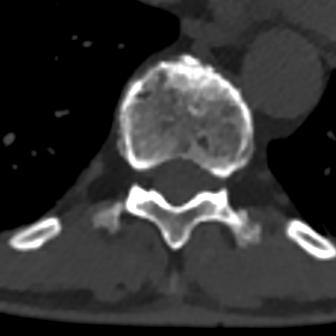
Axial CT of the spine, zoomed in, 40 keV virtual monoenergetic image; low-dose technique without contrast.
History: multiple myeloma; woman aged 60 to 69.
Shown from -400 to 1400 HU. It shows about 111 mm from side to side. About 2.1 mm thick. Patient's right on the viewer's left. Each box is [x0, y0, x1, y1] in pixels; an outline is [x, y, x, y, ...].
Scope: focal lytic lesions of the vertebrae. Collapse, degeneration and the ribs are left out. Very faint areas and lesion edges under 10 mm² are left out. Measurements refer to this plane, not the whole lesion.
Thoracic spine.
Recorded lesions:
[{"label": "osteolytic lesion", "size": "8 x 6 mm", "location": "seen as 2 separate areas, of which the first was measured, [218, 124, 240, 143] and [197, 137, 208, 148]"}]